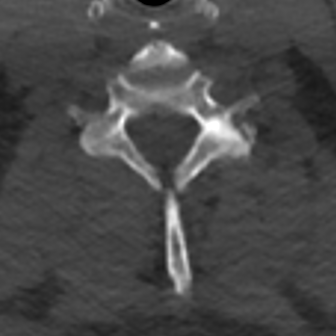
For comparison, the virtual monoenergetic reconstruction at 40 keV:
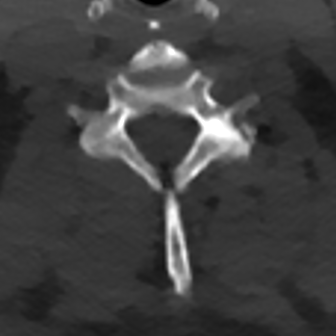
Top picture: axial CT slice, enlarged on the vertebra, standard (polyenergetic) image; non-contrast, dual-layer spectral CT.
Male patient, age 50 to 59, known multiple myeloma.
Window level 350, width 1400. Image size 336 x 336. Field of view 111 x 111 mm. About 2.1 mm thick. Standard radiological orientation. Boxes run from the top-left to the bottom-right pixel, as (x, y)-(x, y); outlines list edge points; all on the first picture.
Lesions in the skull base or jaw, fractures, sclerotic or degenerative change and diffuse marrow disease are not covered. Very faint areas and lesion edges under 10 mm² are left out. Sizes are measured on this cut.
Cervical spine.
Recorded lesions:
No lytic lesion is recorded on this cut.